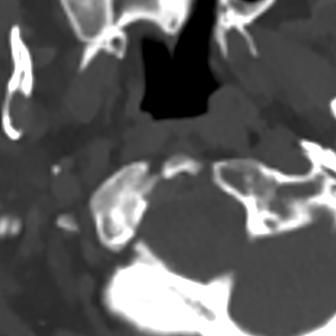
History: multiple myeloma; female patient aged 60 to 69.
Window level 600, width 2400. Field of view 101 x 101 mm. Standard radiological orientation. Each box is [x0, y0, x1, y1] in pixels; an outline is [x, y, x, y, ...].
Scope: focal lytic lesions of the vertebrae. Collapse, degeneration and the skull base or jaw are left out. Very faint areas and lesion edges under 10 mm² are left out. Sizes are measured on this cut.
Transverse CT image centered on the spine, virtual monoenergetic reconstruction at 40 keV; unenhanced low-dose dual-energy scan.
Level: C1.
C1 lies at [58, 159, 195, 249].
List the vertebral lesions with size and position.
No lytic lesion is recorded on this cut.